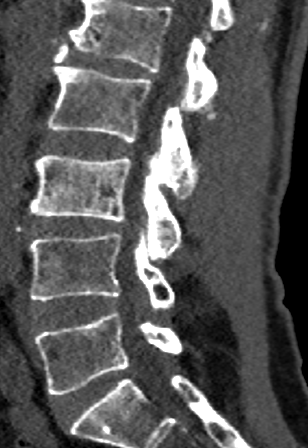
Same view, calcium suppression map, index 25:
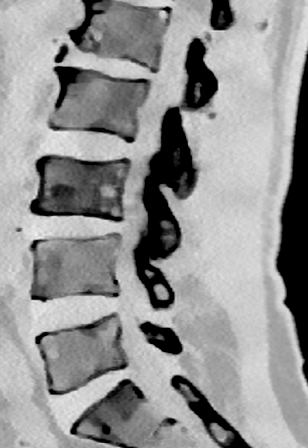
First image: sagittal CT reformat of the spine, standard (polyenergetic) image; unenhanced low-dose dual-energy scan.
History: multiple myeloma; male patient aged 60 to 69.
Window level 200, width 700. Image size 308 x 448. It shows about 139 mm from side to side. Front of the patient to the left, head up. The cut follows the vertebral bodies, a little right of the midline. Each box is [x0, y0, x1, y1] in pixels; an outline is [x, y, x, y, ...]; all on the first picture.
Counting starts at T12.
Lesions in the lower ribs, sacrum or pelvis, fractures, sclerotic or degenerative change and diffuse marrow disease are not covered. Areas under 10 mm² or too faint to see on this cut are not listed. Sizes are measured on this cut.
Levels shown: T12 to L5.
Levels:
T12: [211, 0, 232, 29]; L1: [55, 0, 217, 108]; L2: [49, 67, 195, 197]; L3: [29, 156, 180, 257]; L4: [29, 234, 173, 307]; L5: [36, 314, 180, 393]
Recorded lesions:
| Label | Size on this cut | Position |
|---|---|---|
| focal lytic lesion | 7 mm | [101, 187, 114, 196] |
| focal lytic lesion | 7 mm | [46, 346, 58, 360] |